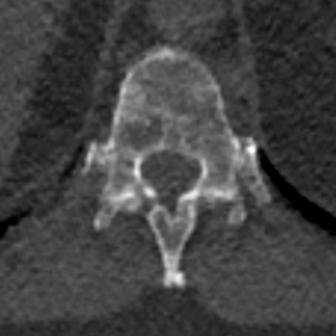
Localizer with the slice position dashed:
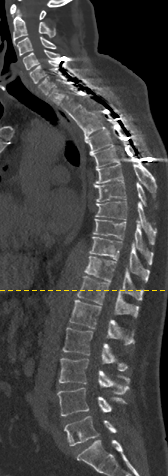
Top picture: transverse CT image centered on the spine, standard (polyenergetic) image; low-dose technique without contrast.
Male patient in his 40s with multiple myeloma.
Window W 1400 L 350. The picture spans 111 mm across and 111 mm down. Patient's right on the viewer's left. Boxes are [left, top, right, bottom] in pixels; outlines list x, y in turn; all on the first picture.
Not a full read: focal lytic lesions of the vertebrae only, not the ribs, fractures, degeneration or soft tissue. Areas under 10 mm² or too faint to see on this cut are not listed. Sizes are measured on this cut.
The slice cuts parts of T11 and T12.
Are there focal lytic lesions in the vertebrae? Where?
- Lytic lesion, 14 mm, at [120, 117, 160, 148]; about 60 HU inside.